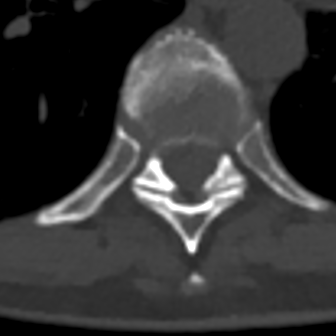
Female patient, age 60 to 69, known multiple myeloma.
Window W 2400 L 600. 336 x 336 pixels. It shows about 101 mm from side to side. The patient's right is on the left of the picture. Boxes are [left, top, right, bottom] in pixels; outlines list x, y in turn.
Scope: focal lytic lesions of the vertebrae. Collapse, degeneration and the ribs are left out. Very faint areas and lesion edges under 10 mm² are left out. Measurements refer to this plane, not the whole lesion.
Axial CT slice, enlarged on the vertebra, 40 keV virtual monoenergetic image; unenhanced low-dose dual-energy scan.
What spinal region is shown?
The slice lies in the thoracic spine.
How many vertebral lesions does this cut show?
No focal lytic lesion is marked on this image.